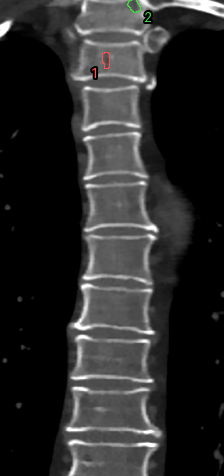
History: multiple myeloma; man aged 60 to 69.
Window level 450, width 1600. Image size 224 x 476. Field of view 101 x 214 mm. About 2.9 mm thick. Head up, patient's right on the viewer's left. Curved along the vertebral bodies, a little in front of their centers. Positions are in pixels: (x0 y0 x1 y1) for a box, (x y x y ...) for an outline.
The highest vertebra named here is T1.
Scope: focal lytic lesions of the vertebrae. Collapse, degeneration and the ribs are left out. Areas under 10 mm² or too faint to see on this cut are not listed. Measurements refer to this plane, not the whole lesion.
Spine CT, coronal reformat, monoenergetic 40 keV image; unenhanced low-dose dual-energy scan.
Vertebrae in view: T1 to T10.
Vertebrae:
T1: (75 0 149 34); T2: (74 40 145 82); T3: (81 85 141 129); T4: (84 132 145 179); T5: (85 182 156 230); T6: (83 235 156 283); T7: (73 284 153 334); T8: (71 335 151 382); T9: (66 386 160 435); T10: (67 439 156 475)
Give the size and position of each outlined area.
1. Focal osteolytic lesion, 0.7 x 0.2 cm, at (103 53 108 67).
2. Partly shown focal osteolytic lesion, at (128 0 139 11).